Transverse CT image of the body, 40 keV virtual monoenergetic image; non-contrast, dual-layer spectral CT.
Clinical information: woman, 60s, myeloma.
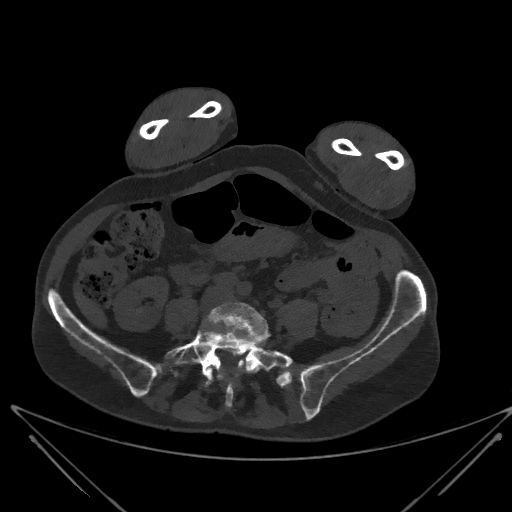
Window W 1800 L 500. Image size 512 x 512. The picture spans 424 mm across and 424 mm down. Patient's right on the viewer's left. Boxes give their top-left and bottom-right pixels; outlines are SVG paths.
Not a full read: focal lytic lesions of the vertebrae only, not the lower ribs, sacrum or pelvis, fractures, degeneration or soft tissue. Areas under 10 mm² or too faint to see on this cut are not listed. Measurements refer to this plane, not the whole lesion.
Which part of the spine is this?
The slice lies in the lumbar spine.
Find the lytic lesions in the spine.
No focal lytic lesion is marked on this image.